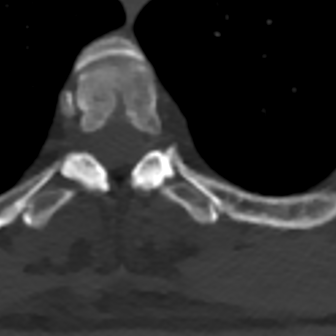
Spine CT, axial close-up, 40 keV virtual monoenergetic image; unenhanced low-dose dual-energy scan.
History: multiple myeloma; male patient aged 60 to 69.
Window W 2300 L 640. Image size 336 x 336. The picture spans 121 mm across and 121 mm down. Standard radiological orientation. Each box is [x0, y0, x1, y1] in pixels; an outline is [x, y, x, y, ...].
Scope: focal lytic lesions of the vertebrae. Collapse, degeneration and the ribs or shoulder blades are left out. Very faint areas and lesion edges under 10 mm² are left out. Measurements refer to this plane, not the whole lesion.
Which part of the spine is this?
Region: thoracic spine.
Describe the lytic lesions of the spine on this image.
- 11 x 4 mm osteolytic lesion, at [113, 88, 125, 117].